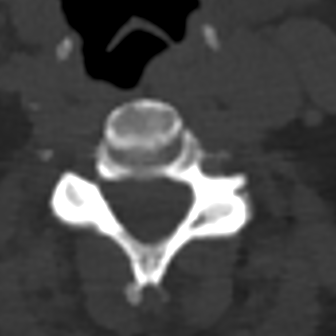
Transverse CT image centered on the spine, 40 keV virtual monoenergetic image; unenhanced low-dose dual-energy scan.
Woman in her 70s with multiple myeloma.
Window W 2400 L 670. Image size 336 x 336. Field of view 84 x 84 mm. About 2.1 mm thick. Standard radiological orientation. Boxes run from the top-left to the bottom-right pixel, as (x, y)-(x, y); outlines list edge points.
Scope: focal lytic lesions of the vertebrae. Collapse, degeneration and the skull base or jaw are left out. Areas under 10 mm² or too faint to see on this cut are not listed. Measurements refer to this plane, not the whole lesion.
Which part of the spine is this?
The slice lies in the cervical spine.
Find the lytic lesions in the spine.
No lytic lesion is recorded on this cut.